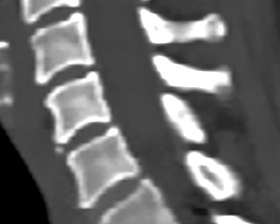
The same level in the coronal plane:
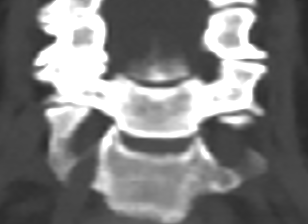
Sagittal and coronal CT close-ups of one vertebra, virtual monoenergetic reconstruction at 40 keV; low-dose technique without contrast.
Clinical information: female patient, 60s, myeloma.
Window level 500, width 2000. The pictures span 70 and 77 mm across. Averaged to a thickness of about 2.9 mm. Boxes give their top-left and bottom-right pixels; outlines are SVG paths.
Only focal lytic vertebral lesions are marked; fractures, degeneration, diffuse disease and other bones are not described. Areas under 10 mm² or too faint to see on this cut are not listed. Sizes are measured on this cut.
The pictures show the cervical spine.
The pictures are centered on C5. Also in view: C3, C4, C6 and C7.
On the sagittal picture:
No lytic lesion was outlined on this cut.
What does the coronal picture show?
No focal lytic lesion is marked on this image.